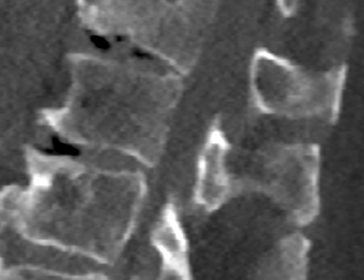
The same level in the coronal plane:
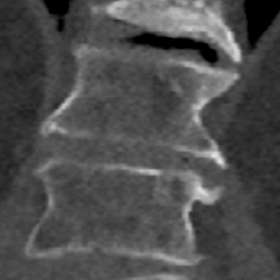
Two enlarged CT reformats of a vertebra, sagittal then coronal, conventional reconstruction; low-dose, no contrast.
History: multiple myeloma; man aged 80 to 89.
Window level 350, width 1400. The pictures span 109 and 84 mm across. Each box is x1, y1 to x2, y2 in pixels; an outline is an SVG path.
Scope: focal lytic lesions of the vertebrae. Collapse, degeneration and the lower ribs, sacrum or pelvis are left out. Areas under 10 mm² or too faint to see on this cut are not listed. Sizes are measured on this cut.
Thoracic and lumbar spine.
The pictures are centered on L1. Also in view: T12, L2 and L3.
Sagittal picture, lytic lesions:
11 by 6 mm osteolytic lesion, outline M92 86H110L113 91L97 110L89 112L82 106V96Z. 11 by 8 mm osteolytic lesion, outline M60 174L66 175L77 191L74 205L68 209L63 208L52 198L59 188L56 178Z.
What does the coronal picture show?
12 by 8 mm osteolytic lesion, outline M156 78L165 82L180 100L174 110L165 116H159L153 111V81Z. 11 by 9 mm osteolytic lesion, outline M49 218L61 221L67 231V241L57 246L39 248L36 246V234Z.
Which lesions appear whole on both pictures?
The lesion at x1=82 y1=86 x2=113 y2=112 (sagittal) is the one at x1=153 y1=78 x2=180 y2=116 (coronal): 9 mm front to back, 8 mm side to side, 12 mm tall.